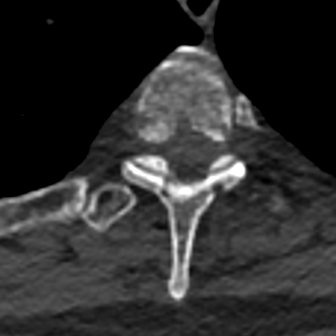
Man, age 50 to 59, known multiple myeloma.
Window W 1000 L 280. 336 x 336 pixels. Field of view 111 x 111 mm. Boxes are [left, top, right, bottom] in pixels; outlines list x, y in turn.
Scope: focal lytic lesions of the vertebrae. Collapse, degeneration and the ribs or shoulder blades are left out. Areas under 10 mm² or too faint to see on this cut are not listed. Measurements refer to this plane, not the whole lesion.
Axial CT slice, enlarged on the vertebra, standard (polyenergetic) image; low-dose, no contrast.
Region: thoracic spine.
The slice cuts parts of T3 and T4.
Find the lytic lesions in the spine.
Focal lytic lesion, 5 mm, at [136, 114, 149, 128]. 10 mm focal lytic lesion, at [154, 76, 182, 92].
In all, two focal lytic lesions on this image. Largest: 10 mm.